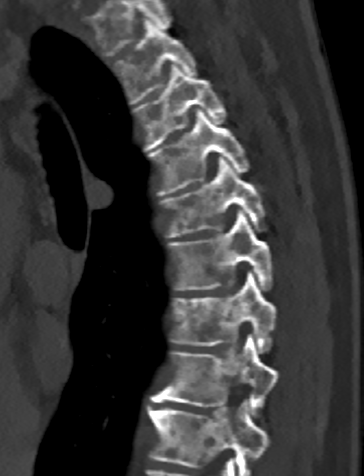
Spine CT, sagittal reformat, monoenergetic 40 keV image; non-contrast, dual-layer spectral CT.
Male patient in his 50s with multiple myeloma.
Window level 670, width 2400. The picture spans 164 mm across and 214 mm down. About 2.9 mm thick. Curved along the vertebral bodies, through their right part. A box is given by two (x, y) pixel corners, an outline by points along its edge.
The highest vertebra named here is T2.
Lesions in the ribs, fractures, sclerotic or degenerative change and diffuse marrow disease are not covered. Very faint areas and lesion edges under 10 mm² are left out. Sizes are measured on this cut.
Levels shown: T2 to T11.
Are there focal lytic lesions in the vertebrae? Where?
| Finding | Size | Location |
|---|---|---|
| focal osteolytic lesion | partly visible | outline (25, 0) (68, 0) (73, 9) (81, 5) (81, 0) (105, 0) (92, 14) (86, 11) (79, 12) (79, 19) (85, 21) (86, 26) (93, 30) (101, 54) (94, 55) (81, 39) (63, 28) (48, 23) (43, 15) (36, 14) (29, 5) (25, 4) |
| focal osteolytic lesion | 18 by 11 mm | outline (150, 41) (153, 41) (153, 43) (162, 50) (159, 54) (154, 56) (155, 60) (153, 64) (150, 65) (146, 71) (143, 70) (145, 67) (144, 61) (140, 63) (124, 61) (125, 59) (129, 60) (133, 52) (144, 51) (145, 46) |
| focal osteolytic lesion | 9 by 6 mm | (148, 103)-(160, 119) |
| focal osteolytic lesion | 7 by 3 mm | (164, 149)-(179, 155) |
| focal osteolytic lesion | 5 by 4 mm | (182, 197)-(192, 206) |
| focal osteolytic lesion | 14 by 7 mm | (204, 264)-(233, 285) |
| focal osteolytic lesion | 14 by 10 mm | (198, 316)-(220, 341) |
| focal osteolytic lesion | 6 by 2 mm | (204, 398)-(216, 402) |
| focal osteolytic lesion | 5 by 3 mm | (165, 450)-(175, 457) |
| focal osteolytic lesion | 5 by 4 mm | (204, 438)-(214, 446) |